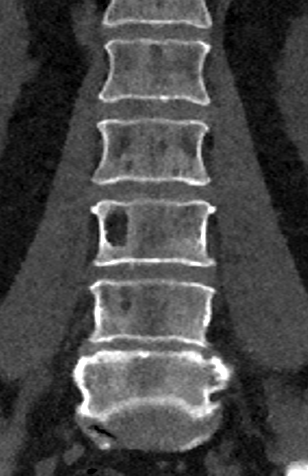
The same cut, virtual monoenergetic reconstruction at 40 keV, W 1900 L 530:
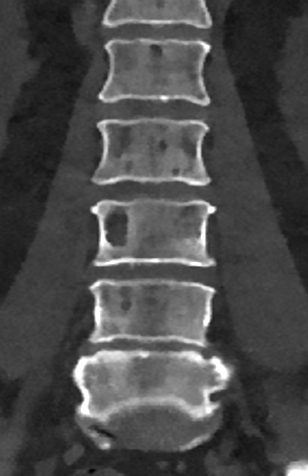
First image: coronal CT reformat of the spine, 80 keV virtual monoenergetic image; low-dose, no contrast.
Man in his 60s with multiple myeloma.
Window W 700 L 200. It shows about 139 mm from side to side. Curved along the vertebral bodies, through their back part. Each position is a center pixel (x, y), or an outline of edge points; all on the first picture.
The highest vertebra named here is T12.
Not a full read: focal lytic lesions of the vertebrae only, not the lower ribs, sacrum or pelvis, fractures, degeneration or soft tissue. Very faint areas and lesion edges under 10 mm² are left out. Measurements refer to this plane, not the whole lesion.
Levels shown: T12 to L5.
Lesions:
| Label | Size on this cut | Position |
|---|---|---|
| focal lytic lesion | 6 x 4 mm | center (156, 50) |
| focal lytic lesion | 16 x 9 mm | center (116, 227) |
| focal lytic lesion | 8 x 5 mm | center (187, 211) |
| focal lytic lesion | 12 x 5 mm | center (125, 300) |
| focal lytic lesion | 6 x 3 mm | center (151, 301) |